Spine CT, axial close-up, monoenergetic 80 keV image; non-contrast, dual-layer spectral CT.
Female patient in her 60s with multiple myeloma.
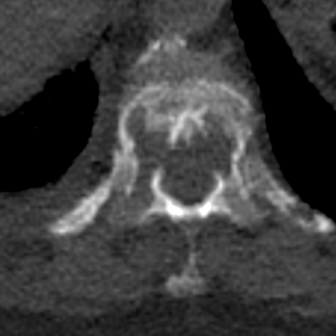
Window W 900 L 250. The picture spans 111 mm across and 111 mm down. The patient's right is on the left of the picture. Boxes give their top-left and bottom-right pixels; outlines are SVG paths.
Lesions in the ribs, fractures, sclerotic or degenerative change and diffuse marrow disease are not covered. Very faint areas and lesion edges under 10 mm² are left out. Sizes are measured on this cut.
The slice lies in the thoracic spine.
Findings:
[{"label": "osteolytic lesion", "size": "32 mm", "location": "seen as 2 separate areas, of which the first was measured, outline M138 105L144 109L145 128L150 132L165 134V149L150 172L148 202L133 197L136 189L134 183L139 174L141 161L136 153V142L127 129V119Z and outline M206 114H211L222 131L236 143V147L230 154V171L227 174L216 168L212 158L206 152L196 151L192 146L193 136L200 134L209 125L204 117Z"}]